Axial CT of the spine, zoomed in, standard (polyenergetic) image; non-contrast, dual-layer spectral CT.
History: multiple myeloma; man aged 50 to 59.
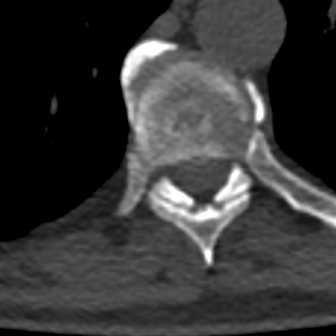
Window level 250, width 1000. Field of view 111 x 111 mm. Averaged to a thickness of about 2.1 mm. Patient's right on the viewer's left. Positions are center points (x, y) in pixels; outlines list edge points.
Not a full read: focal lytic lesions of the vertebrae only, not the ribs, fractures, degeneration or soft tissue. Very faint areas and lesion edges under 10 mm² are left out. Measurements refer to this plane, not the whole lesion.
The slice lies in the thoracic spine.
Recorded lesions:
No lytic lesion was outlined on this cut.